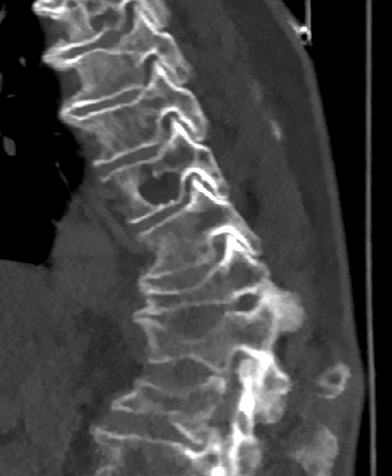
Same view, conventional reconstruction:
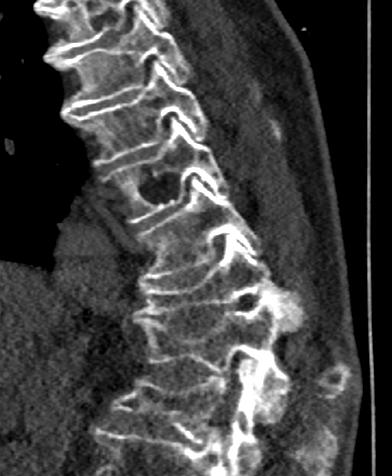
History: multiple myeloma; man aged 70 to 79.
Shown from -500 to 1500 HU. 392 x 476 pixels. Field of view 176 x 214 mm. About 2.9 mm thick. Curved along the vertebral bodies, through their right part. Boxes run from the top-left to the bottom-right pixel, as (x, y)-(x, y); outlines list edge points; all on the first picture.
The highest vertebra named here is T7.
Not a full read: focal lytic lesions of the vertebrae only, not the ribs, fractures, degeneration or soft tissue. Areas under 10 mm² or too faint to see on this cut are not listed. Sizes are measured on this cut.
Top picture: spine CT, sagittal reformat, monoenergetic 40 keV image; low-dose, no contrast.
Vertebrae in view: T7 to L3.
Recorded lesions:
13 mm lytic lesion, in 2 parts (size of the first), (92, 9)-(118, 30) and (87, 2)-(95, 10). Lytic lesion, 4 mm, in 2 parts (size of the first), (146, 115)-(154, 122) and (143, 129)-(151, 138). Lytic lesion, 6 mm, at (147, 99)-(160, 107). 22 mm lytic lesion, at (136, 164)-(178, 204). Lytic lesion, 12 mm, at (163, 148)-(186, 165). Lytic lesion, 13 mm, at (195, 211)-(219, 231). Lytic lesion, 10 mm, at (158, 295)-(179, 305). 8 mm lytic lesion, at (235, 331)-(252, 342). Lytic lesion, 4 mm, at (331, 375)-(338, 382). 7 mm lytic lesion, at (163, 398)-(177, 407). Partly shown lytic lesion, at (119, 448)-(178, 475).
Summary: eleven lytic lesions.